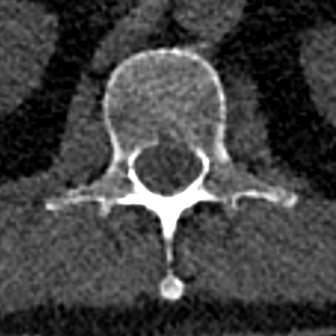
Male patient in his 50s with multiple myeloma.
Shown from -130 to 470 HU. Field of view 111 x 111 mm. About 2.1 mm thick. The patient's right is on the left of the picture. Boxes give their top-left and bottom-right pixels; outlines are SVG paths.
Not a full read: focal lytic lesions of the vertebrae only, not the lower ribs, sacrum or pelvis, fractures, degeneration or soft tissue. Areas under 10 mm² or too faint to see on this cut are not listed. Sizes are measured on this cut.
Spine CT, axial close-up, conventional image; low-dose technique without contrast.
Region: lumbar spine.
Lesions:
No lytic lesion was outlined on this cut.